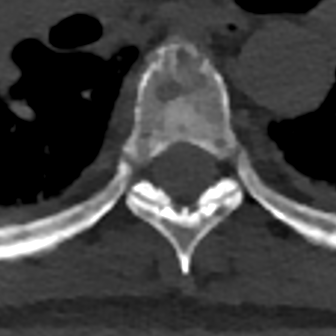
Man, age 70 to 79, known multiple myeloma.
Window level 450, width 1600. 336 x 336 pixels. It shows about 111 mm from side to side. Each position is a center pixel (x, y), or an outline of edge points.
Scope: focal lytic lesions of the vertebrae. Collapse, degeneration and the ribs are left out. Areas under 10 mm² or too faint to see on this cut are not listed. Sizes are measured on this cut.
Axial CT slice, enlarged on the vertebra, virtual monoenergetic reconstruction at 40 keV; low-dose, no contrast.
Thoracic spine.
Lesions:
10 x 6 mm focal osteolytic lesion, at center (170, 91). 5 x 4 mm focal osteolytic lesion, at center (182, 57).
Total: two focal osteolytic lesions. Largest: 10 x 6 mm.